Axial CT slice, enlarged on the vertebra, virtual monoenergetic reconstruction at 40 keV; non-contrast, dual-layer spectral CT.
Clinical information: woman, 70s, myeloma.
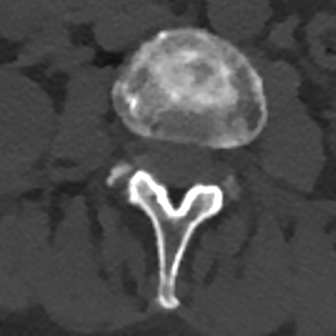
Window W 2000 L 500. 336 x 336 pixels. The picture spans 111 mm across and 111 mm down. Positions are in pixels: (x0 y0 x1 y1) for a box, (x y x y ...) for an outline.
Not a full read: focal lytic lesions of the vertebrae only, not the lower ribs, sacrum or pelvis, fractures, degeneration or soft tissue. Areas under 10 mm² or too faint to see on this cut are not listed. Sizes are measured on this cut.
Region: lumbar spine.
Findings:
[{"label": "osteolytic lesion", "size": "9 mm", "location": "(165 223 179 250)"},
{"label": "osteolytic lesion", "size": "8 mm", "location": "(245 106 259 129)"}]